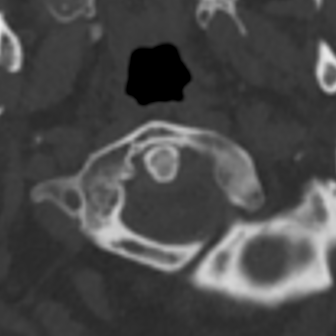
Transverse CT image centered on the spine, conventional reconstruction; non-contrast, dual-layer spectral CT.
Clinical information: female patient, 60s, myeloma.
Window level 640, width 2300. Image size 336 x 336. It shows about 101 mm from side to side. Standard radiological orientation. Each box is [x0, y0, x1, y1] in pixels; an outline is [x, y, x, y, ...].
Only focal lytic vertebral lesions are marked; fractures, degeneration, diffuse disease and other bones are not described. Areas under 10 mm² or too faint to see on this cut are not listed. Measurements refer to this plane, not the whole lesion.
Levels in the slice: C1 and C2.
Findings:
No lytic lesion is recorded on this cut.